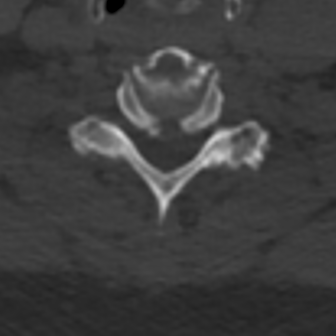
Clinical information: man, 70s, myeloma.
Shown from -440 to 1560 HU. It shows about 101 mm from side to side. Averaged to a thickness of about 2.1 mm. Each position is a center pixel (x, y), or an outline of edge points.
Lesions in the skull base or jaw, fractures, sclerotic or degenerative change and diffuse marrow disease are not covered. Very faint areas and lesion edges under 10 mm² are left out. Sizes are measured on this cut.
Axial CT of the spine, zoomed in, conventional reconstruction; non-contrast, dual-layer spectral CT.
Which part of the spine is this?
Region: cervical spine.
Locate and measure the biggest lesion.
Lytic lesion, 11 by 6 mm, at center (166, 67); mean about 30 HU.